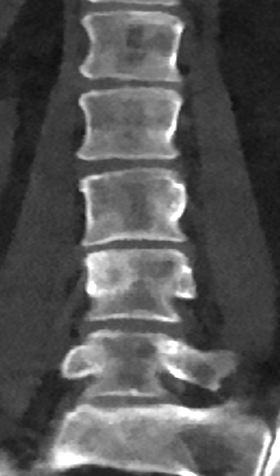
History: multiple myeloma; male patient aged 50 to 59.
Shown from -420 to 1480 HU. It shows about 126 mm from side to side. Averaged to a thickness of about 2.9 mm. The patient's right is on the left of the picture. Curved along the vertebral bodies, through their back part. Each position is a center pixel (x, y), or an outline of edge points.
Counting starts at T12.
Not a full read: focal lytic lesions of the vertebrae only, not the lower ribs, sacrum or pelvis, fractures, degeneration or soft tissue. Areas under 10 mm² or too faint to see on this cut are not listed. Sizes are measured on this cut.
Coronal reconstruction of a spine CT, monoenergetic 40 keV image; non-contrast, dual-layer spectral CT.
Vertebrae in view: T12 to L5.
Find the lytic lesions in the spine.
- Focal lytic lesion, 8 x 6 mm, at center (145, 349).